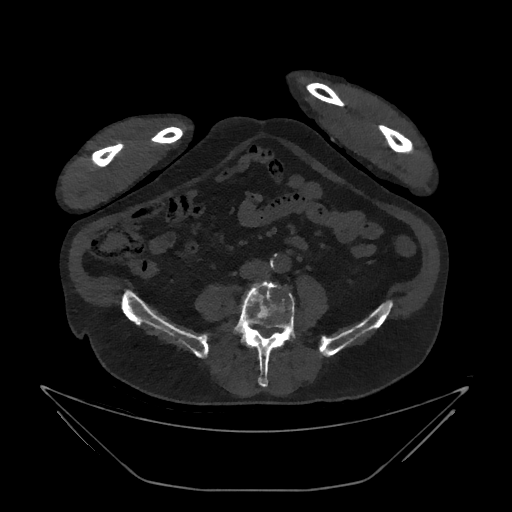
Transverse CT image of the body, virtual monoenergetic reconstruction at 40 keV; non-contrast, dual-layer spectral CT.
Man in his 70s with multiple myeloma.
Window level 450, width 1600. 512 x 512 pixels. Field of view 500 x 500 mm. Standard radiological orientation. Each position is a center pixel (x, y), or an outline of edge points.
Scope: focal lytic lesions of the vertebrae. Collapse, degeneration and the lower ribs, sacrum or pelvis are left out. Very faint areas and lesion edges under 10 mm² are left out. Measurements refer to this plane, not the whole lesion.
Region: lumbar spine.
Spine lesions on this image:
18 x 12 mm osteolytic lesion, in 2 parts (size of the first), center (253, 309) and center (265, 301). 10 x 8 mm osteolytic lesion, at center (263, 290). 31 x 13 mm osteolytic lesion, in 2 parts (size of the first), center (275, 317) and center (280, 296).
Total: three osteolytic lesions. The largest measures 31 x 13 mm.